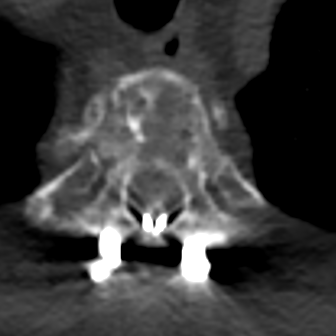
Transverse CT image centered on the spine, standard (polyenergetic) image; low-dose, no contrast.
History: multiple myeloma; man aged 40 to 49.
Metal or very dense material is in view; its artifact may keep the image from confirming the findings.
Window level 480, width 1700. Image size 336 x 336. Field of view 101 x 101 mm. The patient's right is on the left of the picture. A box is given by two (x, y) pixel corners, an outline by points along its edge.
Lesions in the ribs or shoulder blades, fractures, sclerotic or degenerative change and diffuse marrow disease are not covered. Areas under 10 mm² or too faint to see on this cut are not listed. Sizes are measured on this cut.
Region: thoracic spine.
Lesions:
No focal lytic lesion is marked on this image.